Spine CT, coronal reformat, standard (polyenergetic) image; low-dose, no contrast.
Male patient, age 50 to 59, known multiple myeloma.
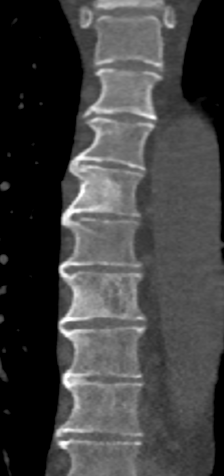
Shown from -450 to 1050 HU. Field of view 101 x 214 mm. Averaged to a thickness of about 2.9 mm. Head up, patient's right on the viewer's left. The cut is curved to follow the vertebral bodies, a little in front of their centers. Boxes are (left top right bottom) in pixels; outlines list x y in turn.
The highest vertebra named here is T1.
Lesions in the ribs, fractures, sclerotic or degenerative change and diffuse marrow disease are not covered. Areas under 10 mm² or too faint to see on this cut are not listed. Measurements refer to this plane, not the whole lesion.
Levels shown: T1 to T10.
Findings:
- 8 x 5 mm focal lytic lesion, in 2 parts (size of the first), (116 392 127 406) and (89 390 104 398).